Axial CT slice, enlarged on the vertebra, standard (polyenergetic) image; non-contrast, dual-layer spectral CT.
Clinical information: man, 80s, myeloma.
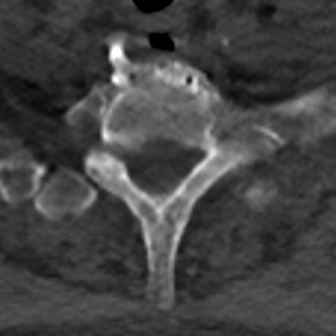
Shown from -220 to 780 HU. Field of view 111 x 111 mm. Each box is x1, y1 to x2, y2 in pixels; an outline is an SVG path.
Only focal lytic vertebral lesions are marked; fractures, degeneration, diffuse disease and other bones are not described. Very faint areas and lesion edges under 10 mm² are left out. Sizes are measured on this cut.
The slice lies in the cervical and thoracic spine.
Levels in the slice: C7, T1 and T2.
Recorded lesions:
No lytic lesion is recorded on this cut.